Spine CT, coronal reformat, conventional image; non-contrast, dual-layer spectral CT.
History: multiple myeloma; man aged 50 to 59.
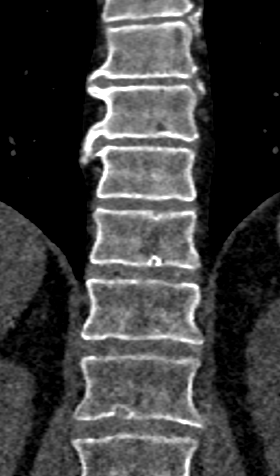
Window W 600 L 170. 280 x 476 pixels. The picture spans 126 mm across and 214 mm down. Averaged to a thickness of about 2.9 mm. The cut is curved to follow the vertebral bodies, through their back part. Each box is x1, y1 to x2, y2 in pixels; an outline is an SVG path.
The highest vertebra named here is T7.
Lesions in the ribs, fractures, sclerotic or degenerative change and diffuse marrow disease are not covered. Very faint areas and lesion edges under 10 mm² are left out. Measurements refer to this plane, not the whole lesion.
Vertebrae in view: T7 to L2.
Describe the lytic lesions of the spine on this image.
4 x 3 mm lytic lesion, at x1=112 y1=54 x2=119 y2=62. Lytic lesion, 6 x 3 mm, at x1=174 y1=29 x2=180 y2=42. 4 x 3 mm lytic lesion, at x1=156 y1=123 x2=164 y2=129. Lytic lesion, 11 x 5 mm, at x1=147 y1=232 x2=159 y2=254.
Total: four lytic lesions. Largest: 11 x 5 mm.